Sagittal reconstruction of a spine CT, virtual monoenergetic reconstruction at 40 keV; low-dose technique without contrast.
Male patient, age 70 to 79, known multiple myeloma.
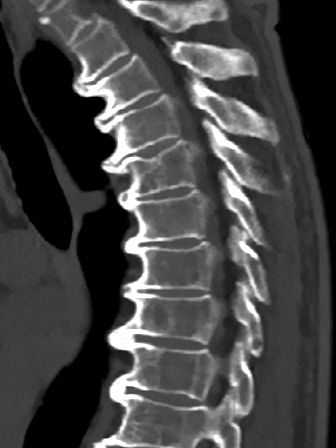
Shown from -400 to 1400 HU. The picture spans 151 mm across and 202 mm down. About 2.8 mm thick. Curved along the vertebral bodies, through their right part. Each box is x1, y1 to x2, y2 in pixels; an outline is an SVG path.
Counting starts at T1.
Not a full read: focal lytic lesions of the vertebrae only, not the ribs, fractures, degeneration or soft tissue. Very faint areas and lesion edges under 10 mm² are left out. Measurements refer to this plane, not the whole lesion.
Levels shown: T1 to T10.
Vertebrae:
T1: x1=41 y1=0 x2=94 y2=44; T2: x1=72 y1=0 x2=226 y2=87; T3: x1=77 y1=41 x2=255 y2=124; T4: x1=99 y1=79 x2=276 y2=165; T5: x1=104 y1=119 x2=267 y2=199; T6: x1=120 y1=171 x2=264 y2=244; T7: x1=125 y1=226 x2=268 y2=302; T8: x1=110 y1=282 x2=262 y2=355; T9: x1=111 y1=338 x2=253 y2=415; T10: x1=95 y1=393 x2=241 y2=447
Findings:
[{"label": "osteolytic lesion", "size": "1.0 x 0.6 cm", "location": "x1=154 y1=304 x2=166 y2=326"},
{"label": "osteolytic lesion", "size": "0.6 x 0.4 cm", "location": "x1=162 y1=432 x2=171 y2=445"}]